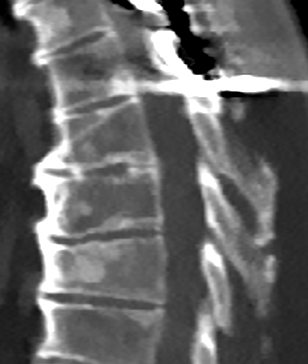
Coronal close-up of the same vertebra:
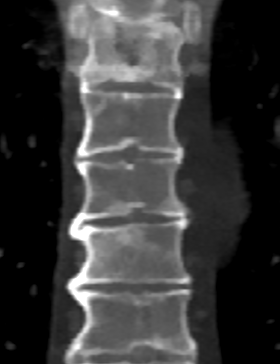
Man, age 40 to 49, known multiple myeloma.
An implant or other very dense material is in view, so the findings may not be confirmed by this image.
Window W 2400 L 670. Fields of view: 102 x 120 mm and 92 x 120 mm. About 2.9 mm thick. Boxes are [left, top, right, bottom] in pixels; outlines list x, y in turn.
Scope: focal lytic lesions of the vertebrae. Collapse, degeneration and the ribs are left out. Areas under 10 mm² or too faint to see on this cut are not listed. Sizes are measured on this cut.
Spine CT, one level in sagittal and coronal reformats, 40 keV virtual monoenergetic image; low-dose, no contrast.
The pictures show the thoracic spine.
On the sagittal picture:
| Finding | Size | Location |
|---|---|---|
| osteolytic lesion | 12 by 6 mm | [69, 54, 103, 74] |
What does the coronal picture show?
No lytic lesion is recorded on this cut.